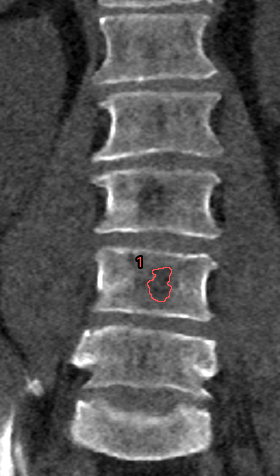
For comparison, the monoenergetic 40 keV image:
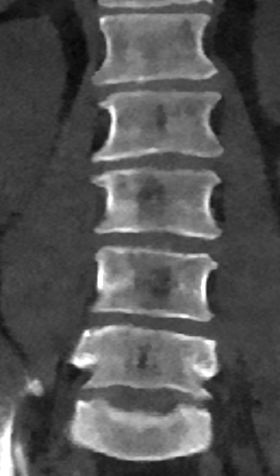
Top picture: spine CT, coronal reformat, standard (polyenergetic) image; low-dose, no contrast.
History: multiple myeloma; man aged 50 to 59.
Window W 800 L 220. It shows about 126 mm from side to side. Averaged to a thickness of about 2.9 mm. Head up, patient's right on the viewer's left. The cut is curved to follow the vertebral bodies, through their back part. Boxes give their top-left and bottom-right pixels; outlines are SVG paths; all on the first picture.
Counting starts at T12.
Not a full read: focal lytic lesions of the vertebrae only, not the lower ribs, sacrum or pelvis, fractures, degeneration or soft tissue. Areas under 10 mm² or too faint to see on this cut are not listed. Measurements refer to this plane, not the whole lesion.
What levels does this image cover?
Vertebrae in view: T12 to L5.
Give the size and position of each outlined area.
1. Focal lytic lesion, 15 by 10 mm, outline M164 268L170 270L166 282L170 288L168 295L163 300H158L152 296L148 283L156 276L153 272L154 270Z.